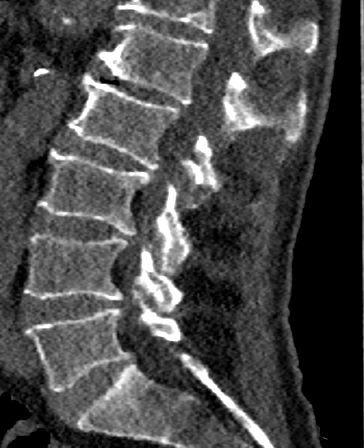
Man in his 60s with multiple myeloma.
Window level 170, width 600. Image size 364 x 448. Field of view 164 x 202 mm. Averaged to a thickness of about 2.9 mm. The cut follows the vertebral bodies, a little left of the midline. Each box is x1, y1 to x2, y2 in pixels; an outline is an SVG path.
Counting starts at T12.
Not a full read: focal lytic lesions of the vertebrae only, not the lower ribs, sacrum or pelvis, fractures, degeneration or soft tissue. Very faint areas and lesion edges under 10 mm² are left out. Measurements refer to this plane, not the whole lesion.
Sagittal CT reformat of the spine, standard (polyenergetic) image; unenhanced low-dose dual-energy scan.
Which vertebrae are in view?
Vertebrae in view: T12 to L5.
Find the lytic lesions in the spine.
- Osteolytic lesion, partly visible, at x1=143 y1=0 x2=179 y2=10; about 50 HU inside.
- Osteolytic lesion, 12 x 5 mm, at x1=141 y1=48 x2=155 y2=73; about 30 HU inside.